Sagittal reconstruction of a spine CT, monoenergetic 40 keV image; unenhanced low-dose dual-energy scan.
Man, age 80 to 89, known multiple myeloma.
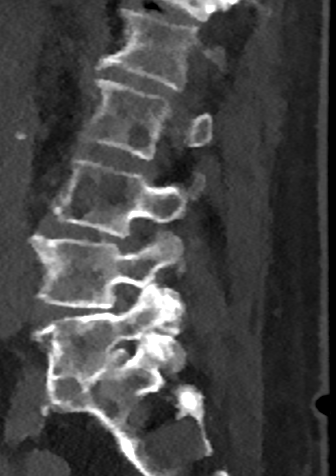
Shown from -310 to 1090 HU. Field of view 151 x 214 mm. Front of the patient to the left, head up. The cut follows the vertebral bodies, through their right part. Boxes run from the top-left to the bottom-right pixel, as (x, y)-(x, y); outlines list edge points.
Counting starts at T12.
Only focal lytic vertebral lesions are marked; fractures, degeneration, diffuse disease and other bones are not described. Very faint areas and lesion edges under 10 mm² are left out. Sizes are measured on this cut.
Vertebrae in view: T12 to L5.
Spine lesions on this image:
Partly shown focal osteolytic lesion, at (190, 0)-(200, 7).
11 by 10 mm focal osteolytic lesion, outline (135, 124) (143, 125) (148, 129) (148, 144) (144, 147) (133, 147) (127, 142) (129, 138) (127, 132).
28 by 20 mm focal osteolytic lesion, outline (84, 174) (89, 175) (98, 187) (105, 182) (113, 185) (124, 182) (126, 185) (124, 196) (129, 207) (120, 204) (114, 205) (102, 197) (94, 196) (91, 201) (89, 198) (85, 200) (89, 210) (81, 218) (76, 218) (70, 211) (71, 202) (80, 175).
4 by 3 mm focal osteolytic lesion, at (76, 339)-(85, 347).